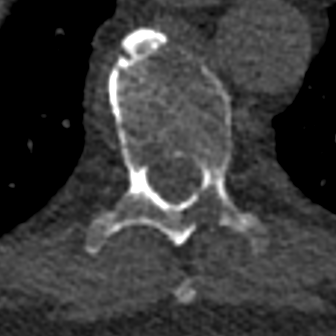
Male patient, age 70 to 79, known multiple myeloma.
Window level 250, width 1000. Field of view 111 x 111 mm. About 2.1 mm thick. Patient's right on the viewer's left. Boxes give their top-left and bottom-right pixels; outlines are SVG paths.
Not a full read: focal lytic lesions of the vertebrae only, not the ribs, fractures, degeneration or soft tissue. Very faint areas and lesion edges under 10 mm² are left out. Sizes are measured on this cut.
Transverse CT image centered on the spine, conventional reconstruction; low-dose technique without contrast.
Region: thoracic spine.
Vertebra: x1=86 y1=28 x2=266 y2=251.
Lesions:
[{"label": "focal osteolytic lesion", "size": "8 mm", "location": "outline M146 143H155L162 150V155L150 162H143L141 151Z"},
{"label": "focal osteolytic lesion", "size": "20 mm", "location": "outline M162 48H172L180 52L185 60H190L194 65L197 64L203 75V81L193 80L183 87L165 84L158 74L148 69L149 57L158 54Z"},
{"label": "focal osteolytic lesion", "size": "7 mm", "location": "x1=154 y1=104 x2=168 y2=124"},
{"label": "focal osteolytic lesion", "size": "10 mm", "location": "outline M200 202H208L212 206L214 216L210 219L187 218L185 214Z"}]